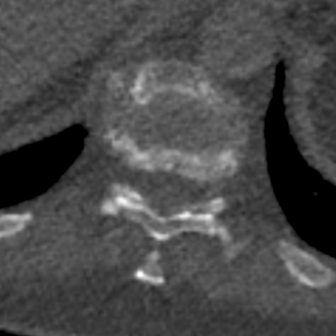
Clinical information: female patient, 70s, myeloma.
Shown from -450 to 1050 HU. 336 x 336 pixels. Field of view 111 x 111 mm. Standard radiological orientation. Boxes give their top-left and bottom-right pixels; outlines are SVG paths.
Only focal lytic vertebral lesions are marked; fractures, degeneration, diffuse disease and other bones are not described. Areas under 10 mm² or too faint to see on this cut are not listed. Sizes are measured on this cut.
Axial CT slice, enlarged on the vertebra, conventional image; unenhanced low-dose dual-energy scan.
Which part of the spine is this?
The slice lies in the thoracic spine.
Levels in the slice: T10, T11 and T12.
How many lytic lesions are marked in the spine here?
No lytic lesion is recorded on this cut.